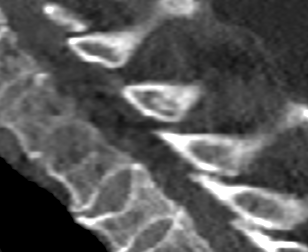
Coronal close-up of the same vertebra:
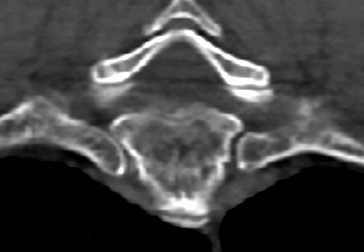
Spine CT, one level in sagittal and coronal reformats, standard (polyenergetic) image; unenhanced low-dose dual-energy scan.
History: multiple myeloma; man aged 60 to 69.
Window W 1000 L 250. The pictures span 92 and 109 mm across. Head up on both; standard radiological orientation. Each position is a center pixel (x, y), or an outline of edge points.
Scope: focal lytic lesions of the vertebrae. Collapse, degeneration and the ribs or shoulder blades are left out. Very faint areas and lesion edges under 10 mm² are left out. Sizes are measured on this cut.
The pictures show the cervical and thoracic spine.
The pictures are centered on T1. Neighbors in view: C6, C7, T2, T3 and T4.
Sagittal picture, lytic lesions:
Partly visible lytic lesion, at center (8, 50). 6 mm lytic lesion, at center (50, 106).
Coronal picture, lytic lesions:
Lytic lesion, 12 mm, at center (171, 149); attenuation near -20 HU.